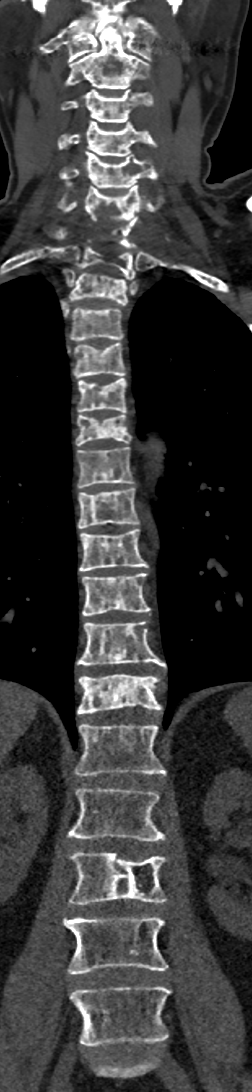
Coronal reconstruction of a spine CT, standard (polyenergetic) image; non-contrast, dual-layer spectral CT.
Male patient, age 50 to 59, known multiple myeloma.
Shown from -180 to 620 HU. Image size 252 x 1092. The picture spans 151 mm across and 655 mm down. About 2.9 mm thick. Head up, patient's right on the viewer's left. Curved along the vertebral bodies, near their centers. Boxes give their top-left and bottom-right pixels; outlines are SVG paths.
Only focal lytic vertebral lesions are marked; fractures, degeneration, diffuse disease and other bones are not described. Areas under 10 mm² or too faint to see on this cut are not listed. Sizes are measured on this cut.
Levels shown: C1 to L5.
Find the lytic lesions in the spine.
Osteolytic lesion, 14 x 12 mm, at x1=101 y1=56 x2=122 y2=75.
Osteolytic lesion, 6 x 2 mm, at x1=136 y1=70 x2=145 y2=74.
Osteolytic lesion, 4 x 3 mm, at x1=108 y1=168 x2=113 y2=174.
Osteolytic lesion, 11 x 9 mm, at x1=121 y1=158 x2=136 y2=174.
Osteolytic lesion, 29 x 20 mm, seen as 3 separate areas, of which the first was measured, outline M100 203H104L105 205L112 204L119 209L120 212L110 217V220L124 221L127 223L114 228L111 231V235L118 244L115 248H107L101 244L97 238L101 235L100 228L96 225L98 219L93 210Z, x1=100 y1=250 x2=125 y2=266 and x1=100 y1=264 x2=120 y2=276.
Osteolytic lesion, 5 x 3 mm, at x1=128 y1=197 x2=133 y2=203.
Osteolytic lesion, 8 x 6 mm, at x1=81 y1=282 x2=91 y2=292.
Osteolytic lesion, 4 x 3 mm, at x1=76 y1=354 x2=82 y2=359.
Osteolytic lesion, 11 x 5 mm, at x1=106 y1=353 x2=117 y2=366.
Osteolytic lesion, 15 x 11 mm, at x1=82 y1=387 x2=104 y2=406.
Osteolytic lesion, 6 x 4 mm, at x1=81 y1=419 x2=89 y2=426.
Osteolytic lesion, 7 x 4 mm, at x1=113 y1=468 x2=120 y2=478.
Osteolytic lesion, 5 x 3 mm, at x1=87 y1=515 x2=91 y2=522.
Osteolytic lesion, 18 x 11 mm, at x1=97 y1=502 x2=123 y2=520.
Osteolytic lesion, 7 x 4 mm, at x1=124 y1=499 x2=130 y2=509.
Osteolytic lesion, 10 x 5 mm, seen as 3 separate areas, of which the first was measured, x1=123 y1=535 x2=132 y2=550, x1=115 y1=557 x2=123 y2=563 and x1=104 y1=558 x2=109 y2=563.
Osteolytic lesion, 6 x 4 mm, at x1=92 y1=594 x2=99 y2=603.
Osteolytic lesion, 6 x 5 mm, seen as 2 separate areas, of which the first was measured, x1=136 y1=577 x2=144 y2=585 and x1=123 y1=588 x2=130 y2=594.
Osteolytic lesion, 9 x 5 mm, at x1=91 y1=639 x2=99 y2=653.
Osteolytic lesion, 6 x 3 mm, at x1=105 y1=643 x2=109 y2=652.
Osteolytic lesion, 8 x 5 mm, seen as 2 separate areas, of which the first was measured, x1=126 y1=648 x2=135 y2=659 and x1=138 y1=655 x2=145 y2=660.
Osteolytic lesion, 9 x 6 mm, at x1=135 y1=624 x2=146 y2=637.
Osteolytic lesion, 7 x 4 mm, at x1=94 y1=696 x2=100 y2=706.
Osteolytic lesion, 9 x 4 mm, at x1=138 y1=689 x2=146 y2=702.
Osteolytic lesion, 17 x 12 mm, seen as 2 separate areas, of which the first was measured, x1=133 y1=865 x2=153 y2=891 and x1=118 y1=879 x2=127 y2=891.
Osteolytic lesion, 13 x 7 mm, at x1=139 y1=922 x2=151 y2=942.
Osteolytic lesion, 7 x 6 mm, at x1=92 y1=1014 x2=102 y2=1023.